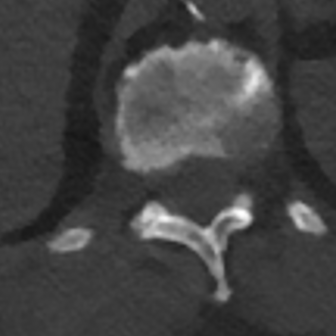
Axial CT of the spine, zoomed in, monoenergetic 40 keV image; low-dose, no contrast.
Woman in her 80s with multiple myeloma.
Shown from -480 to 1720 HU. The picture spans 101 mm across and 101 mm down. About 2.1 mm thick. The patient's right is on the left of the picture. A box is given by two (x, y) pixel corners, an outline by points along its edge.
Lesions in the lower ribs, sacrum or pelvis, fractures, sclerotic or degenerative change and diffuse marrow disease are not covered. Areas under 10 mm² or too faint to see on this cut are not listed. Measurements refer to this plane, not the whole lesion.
Region: thoracic and lumbar spine.
The vertebra's cross-section is at (118, 39)-(270, 236).
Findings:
No lytic lesion was outlined on this cut.